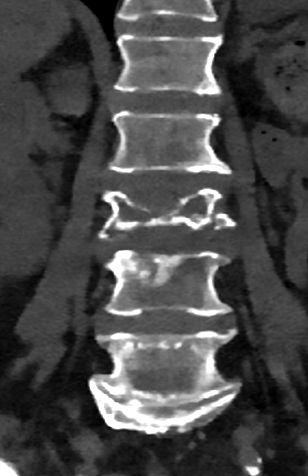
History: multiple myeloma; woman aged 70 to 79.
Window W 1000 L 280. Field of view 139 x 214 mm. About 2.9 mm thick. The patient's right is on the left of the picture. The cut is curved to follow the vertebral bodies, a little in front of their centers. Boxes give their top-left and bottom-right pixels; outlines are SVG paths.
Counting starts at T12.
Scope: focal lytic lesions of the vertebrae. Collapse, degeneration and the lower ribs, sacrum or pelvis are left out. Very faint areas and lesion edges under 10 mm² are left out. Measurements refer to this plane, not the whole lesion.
Coronal reconstruction of a spine CT, 40 keV virtual monoenergetic image; non-contrast, dual-layer spectral CT.
The image shows T12 to L5.
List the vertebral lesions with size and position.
[{"label": "osteolytic lesion", "size": "36 x 13 mm", "location": "in 3 parts (size of the first), outline M154 190H195V192L180 197L176 202L175 209H167L165 206L160 215L156 216L152 214L150 219L145 215L138 220L121 216L123 210L116 201L117 197L119 202L150 213L151 206H147V198Z, outline M199 196L204 198L206 213L195 212L187 215L178 214L186 202L191 198H197Z and x1=111 y1=225 x2=130 y2=238"},
{"label": "osteolytic lesion", "size": "18 x 10 mm", "location": "outline M200 258H202V266L195 279L193 274H189L184 284L182 277L180 282L171 281V276L175 273V267L188 259L198 260Z"}]